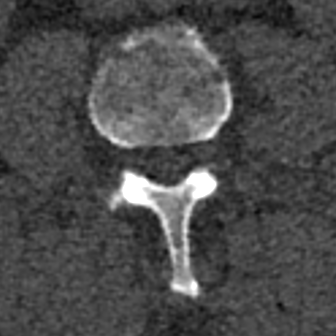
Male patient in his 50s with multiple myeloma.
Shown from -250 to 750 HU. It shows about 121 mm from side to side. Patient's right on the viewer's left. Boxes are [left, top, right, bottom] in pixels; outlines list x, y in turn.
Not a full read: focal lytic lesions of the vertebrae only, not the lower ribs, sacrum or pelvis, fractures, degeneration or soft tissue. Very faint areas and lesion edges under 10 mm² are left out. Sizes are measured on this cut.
Transverse CT image centered on the spine, standard (polyenergetic) image; low-dose technique without contrast.
The slice lies in the lumbar spine.
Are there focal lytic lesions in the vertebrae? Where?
Osteolytic lesion, 8 mm, at [111, 46, 131, 58]. 6 mm osteolytic lesion, at [211, 67, 226, 82].
Total: two osteolytic lesions.